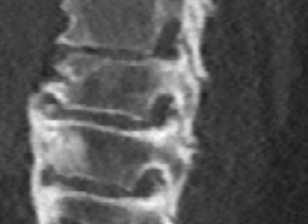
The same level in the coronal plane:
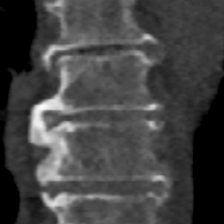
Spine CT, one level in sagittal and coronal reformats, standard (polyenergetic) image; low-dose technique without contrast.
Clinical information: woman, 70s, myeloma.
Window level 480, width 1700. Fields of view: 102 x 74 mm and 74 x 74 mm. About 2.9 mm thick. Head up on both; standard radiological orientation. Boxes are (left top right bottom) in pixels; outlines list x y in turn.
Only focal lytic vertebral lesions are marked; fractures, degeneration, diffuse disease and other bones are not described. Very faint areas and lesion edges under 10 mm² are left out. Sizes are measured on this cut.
Thoracic spine.
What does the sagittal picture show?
Osteolytic lesion, 10 mm, at (81 77 98 105). 14 mm osteolytic lesion, outline (125 68 135 68 134 72 127 74 132 90 122 100 108 99 111 93 121 91 122 88 118 82). 13 mm osteolytic lesion, at (84 131 111 163).
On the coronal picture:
Partly visible osteolytic lesion, at (102 0 121 33). Osteolytic lesion, 11 mm, at (67 78 99 105). Osteolytic lesion, 14 mm, at (74 127 100 167). Osteolytic lesion, 12 mm, at (123 198 154 222).
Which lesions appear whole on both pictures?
Sagittal (81 77 98 105) matches coronal (67 78 99 105); AP 6 mm, transverse 11 mm, craniocaudal 9 mm.
Sagittal (84 131 111 163) matches coronal (74 127 100 167); AP 9 mm, transverse 9 mm, craniocaudal 13 mm.